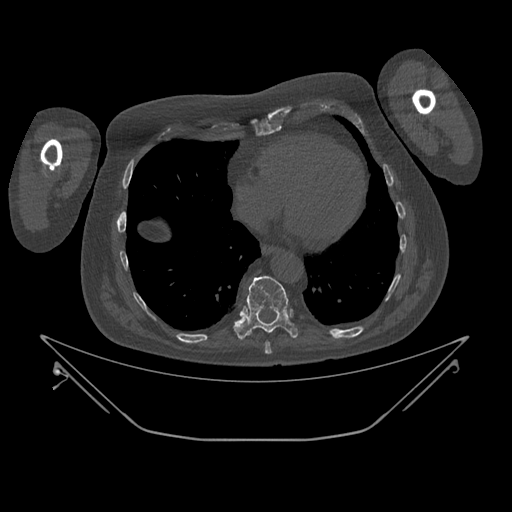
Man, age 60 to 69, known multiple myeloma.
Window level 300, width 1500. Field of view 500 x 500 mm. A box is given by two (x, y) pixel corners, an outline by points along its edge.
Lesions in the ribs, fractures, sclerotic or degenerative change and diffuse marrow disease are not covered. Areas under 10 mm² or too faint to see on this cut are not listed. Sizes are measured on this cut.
CT, axial slice, full field of view, conventional reconstruction; low-dose, no contrast.
The slice lies in the thoracic spine.
Levels in the slice: T9 and T10.
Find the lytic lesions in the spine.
| Label | Size on this cut | Position |
|---|---|---|
| focal lytic lesion | 24 x 14 mm | seen as 3 separate areas, of which the first was measured, (256, 279)-(279, 296), (282, 298)-(285, 306) and (276, 293)-(280, 299) |